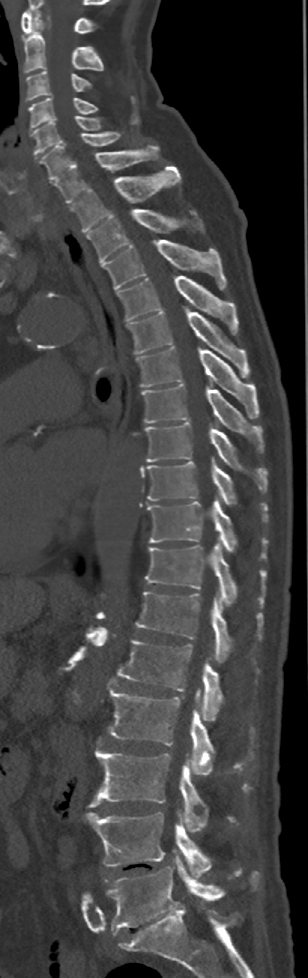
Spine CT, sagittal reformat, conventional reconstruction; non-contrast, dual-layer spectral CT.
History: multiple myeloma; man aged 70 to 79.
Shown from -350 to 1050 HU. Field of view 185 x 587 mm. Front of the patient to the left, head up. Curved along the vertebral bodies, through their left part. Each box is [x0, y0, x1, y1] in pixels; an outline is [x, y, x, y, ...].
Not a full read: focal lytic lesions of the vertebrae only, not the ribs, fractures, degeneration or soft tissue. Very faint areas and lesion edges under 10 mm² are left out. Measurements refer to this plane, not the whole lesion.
Vertebrae in view: C1 to L5.
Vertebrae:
C1: [21, 12, 94, 34]
C2: [22, 17, 103, 72]
C3: [25, 71, 91, 99]
C4: [28, 98, 98, 127]
C5: [31, 116, 101, 154]
C6: [39, 131, 122, 180]
C7: [52, 145, 158, 202]
T1: [71, 167, 179, 231]
T2: [87, 209, 202, 262]
T3: [102, 239, 226, 289]
T4: [116, 276, 238, 329]
T5: [127, 308, 248, 377]
T6: [135, 346, 259, 418]
T7: [142, 384, 264, 452]
T8: [145, 422, 267, 491]
T9: [141, 458, 267, 519]
T10: [147, 500, 266, 557]
T11: [146, 543, 265, 604]
T12: [135, 592, 262, 662]
L1: [117, 641, 221, 720]
L2: [108, 689, 254, 774]
L3: [89, 750, 247, 831]
L4: [86, 813, 211, 876]
L5: [107, 857, 258, 930]
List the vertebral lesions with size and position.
Osteolytic lesion, 4 x 3 mm, at [40, 131, 45, 137].
Osteolytic lesion, 5 x 4 mm, at [195, 807, 202, 814].